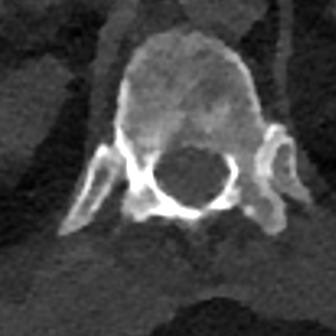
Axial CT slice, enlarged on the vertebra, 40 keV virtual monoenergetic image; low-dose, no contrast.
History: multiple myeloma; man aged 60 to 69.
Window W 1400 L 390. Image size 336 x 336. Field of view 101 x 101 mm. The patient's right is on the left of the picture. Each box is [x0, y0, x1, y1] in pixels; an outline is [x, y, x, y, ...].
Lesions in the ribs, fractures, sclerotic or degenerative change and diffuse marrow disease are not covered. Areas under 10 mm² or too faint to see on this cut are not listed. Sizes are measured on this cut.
The slice lies in the thoracic spine.
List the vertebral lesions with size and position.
[{"label": "lytic lesion", "size": "11 by 8 mm", "location": "[199, 79, 230, 110]"}]